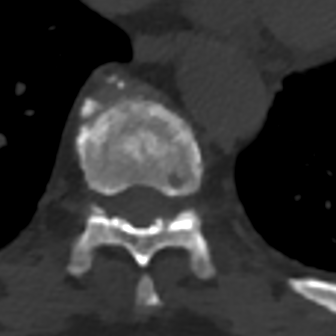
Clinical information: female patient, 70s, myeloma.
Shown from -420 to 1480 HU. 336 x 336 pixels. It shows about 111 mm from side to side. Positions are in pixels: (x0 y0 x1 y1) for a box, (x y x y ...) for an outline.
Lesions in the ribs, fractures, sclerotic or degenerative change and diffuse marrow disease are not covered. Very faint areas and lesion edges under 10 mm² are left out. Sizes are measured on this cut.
Axial CT of the spine, zoomed in, virtual monoenergetic reconstruction at 40 keV; unenhanced low-dose dual-energy scan.
Thoracic spine.
The vertebra's cross-section is at (69 101 211 277).
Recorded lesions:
| Finding | Size | Location |
|---|---|---|
| focal osteolytic lesion | 6 x 4 mm | (168 172 182 186) |